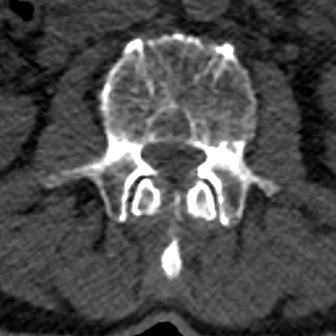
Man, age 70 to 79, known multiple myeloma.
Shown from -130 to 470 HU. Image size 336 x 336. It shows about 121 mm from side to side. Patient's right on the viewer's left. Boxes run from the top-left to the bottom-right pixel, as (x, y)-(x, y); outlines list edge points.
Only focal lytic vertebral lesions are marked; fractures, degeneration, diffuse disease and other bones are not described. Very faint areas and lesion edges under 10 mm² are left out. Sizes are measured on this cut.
Axial CT slice, enlarged on the vertebra, conventional image; unenhanced low-dose dual-energy scan.
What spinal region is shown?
Region: lumbar spine.
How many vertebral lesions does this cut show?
One osteolytic lesion.
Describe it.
12 by 9 mm osteolytic lesion, at (155, 111)-(187, 135); about 50 HU inside.